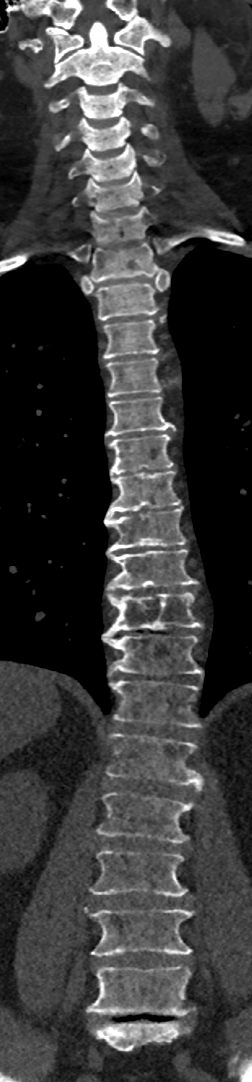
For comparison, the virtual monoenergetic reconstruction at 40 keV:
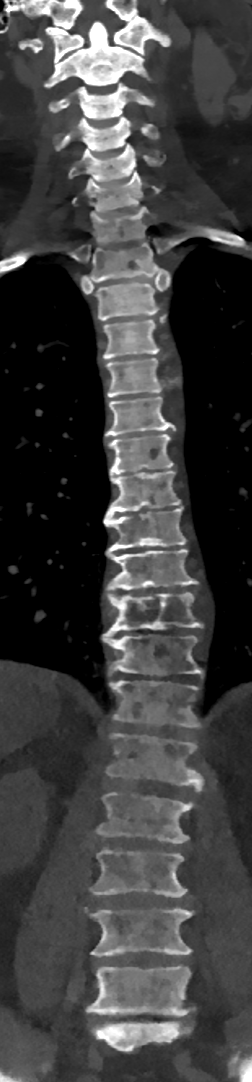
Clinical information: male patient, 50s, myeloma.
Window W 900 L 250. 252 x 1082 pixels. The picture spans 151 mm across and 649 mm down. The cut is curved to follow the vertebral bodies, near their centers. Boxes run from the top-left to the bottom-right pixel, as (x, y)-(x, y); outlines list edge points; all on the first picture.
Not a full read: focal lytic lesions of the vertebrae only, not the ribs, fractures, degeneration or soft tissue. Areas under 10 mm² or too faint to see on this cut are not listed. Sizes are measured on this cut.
Top picture: spine CT, coronal reformat, standard (polyenergetic) image; unenhanced low-dose dual-energy scan.
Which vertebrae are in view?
Vertebrae in view: C1 to L5.
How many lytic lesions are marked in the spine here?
18 osteolytic lesions.
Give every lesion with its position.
- 11 mm osteolytic lesion, at (96, 252)-(104, 270).
- 6 mm osteolytic lesion, at (128, 261)-(137, 269).
- 5 mm osteolytic lesion, at (119, 370)-(123, 378).
- 6 mm osteolytic lesion, at (144, 419)-(152, 424).
- 7 mm osteolytic lesion, at (150, 449)-(159, 459).
- 5 mm osteolytic lesion, at (158, 482)-(165, 487).
- 23 mm osteolytic lesion, in 2 parts (size of the first), (126, 598)-(159, 622) and (160, 597)-(189, 623).
- 6 mm osteolytic lesion, at (139, 639)-(147, 645).
- 9 mm osteolytic lesion, at (153, 644)-(167, 657).
- 6 mm osteolytic lesion, at (178, 640)-(185, 647).
- 7 mm osteolytic lesion, at (122, 684)-(133, 691).
- 10 mm osteolytic lesion, at (132, 702)-(141, 718).
- 6 mm osteolytic lesion, at (127, 752)-(136, 758).
- 9 mm osteolytic lesion, at (164, 744)-(176, 756).
- 5 mm osteolytic lesion, at (146, 821)-(153, 825).
- 18 mm osteolytic lesion, at (101, 854)-(129, 876).
- 10 mm osteolytic lesion, at (114, 920)-(129, 934).
- 7 mm osteolytic lesion, at (160, 979)-(170, 986).